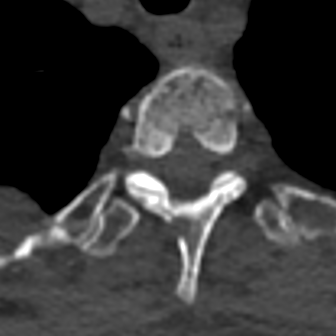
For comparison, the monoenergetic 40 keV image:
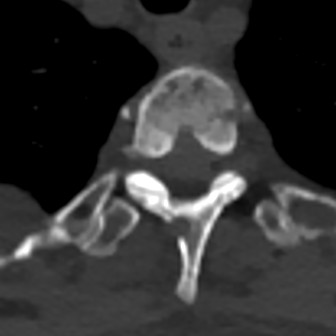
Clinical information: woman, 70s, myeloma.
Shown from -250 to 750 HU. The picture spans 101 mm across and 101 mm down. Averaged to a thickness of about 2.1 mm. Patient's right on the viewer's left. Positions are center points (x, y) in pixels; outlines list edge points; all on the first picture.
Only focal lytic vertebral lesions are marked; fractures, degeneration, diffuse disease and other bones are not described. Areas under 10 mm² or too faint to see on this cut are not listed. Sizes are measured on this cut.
First image: transverse CT image centered on the spine, conventional image; low-dose technique without contrast.
Region: thoracic spine.
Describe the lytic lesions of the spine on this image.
- Focal osteolytic lesion, 4 mm, at center (229, 115).